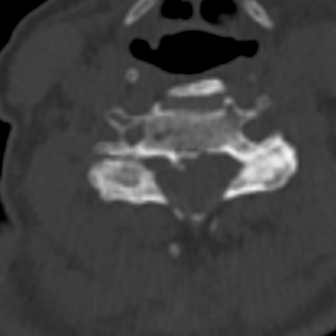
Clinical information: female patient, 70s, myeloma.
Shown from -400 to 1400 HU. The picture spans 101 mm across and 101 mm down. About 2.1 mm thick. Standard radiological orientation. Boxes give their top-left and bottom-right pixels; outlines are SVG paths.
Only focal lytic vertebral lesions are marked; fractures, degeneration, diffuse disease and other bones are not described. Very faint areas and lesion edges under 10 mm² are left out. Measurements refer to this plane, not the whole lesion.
Transverse CT image centered on the spine, conventional image; unenhanced low-dose dual-energy scan.
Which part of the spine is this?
The slice lies in the cervical spine.
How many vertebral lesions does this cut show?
No lytic lesion was outlined on this cut.